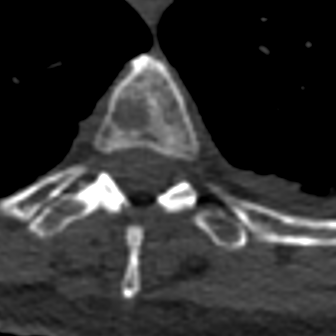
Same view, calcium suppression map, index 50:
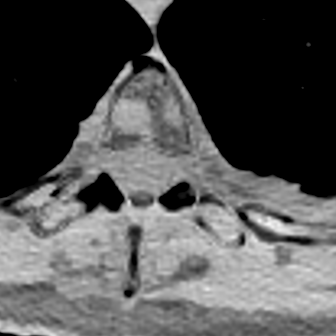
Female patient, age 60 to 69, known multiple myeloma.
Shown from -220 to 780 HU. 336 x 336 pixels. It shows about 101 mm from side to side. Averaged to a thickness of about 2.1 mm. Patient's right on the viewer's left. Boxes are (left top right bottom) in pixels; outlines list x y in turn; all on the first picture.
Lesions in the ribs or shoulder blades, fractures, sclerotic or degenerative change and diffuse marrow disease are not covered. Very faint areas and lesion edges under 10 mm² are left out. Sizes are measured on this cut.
First image: axial CT of the spine, zoomed in, conventional image; non-contrast, dual-layer spectral CT.
Region: thoracic spine.
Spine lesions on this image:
Lytic lesion, 11 x 8 mm, at (111 100 146 127).
Total: one lytic lesion.